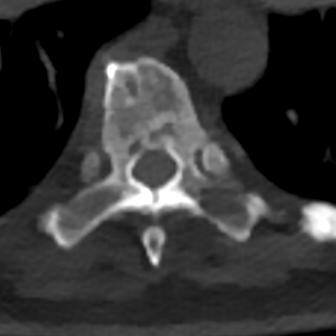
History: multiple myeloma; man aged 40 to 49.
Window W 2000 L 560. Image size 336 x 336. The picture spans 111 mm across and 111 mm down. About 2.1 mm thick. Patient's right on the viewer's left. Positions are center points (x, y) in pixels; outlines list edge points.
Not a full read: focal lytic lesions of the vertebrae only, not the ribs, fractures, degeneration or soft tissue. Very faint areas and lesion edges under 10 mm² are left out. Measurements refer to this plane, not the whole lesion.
Axial CT slice, enlarged on the vertebra, monoenergetic 40 keV image; non-contrast, dual-layer spectral CT.
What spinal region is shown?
Thoracic spine.
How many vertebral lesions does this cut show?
Three osteolytic lesions.
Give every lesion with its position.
Osteolytic lesion, 6 x 3 mm, at center (131, 87).
Osteolytic lesion, 5 x 3 mm, at center (134, 147).
Osteolytic lesion, 9 x 5 mm, at center (162, 131).